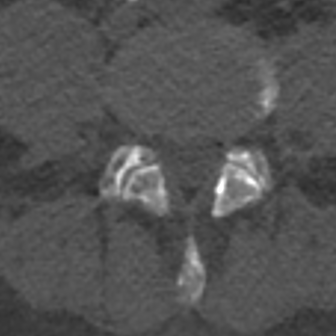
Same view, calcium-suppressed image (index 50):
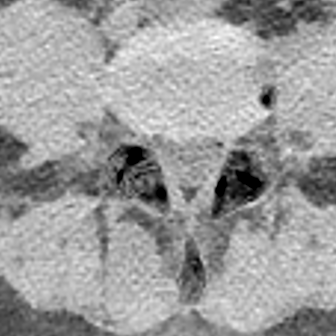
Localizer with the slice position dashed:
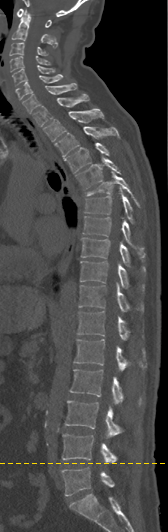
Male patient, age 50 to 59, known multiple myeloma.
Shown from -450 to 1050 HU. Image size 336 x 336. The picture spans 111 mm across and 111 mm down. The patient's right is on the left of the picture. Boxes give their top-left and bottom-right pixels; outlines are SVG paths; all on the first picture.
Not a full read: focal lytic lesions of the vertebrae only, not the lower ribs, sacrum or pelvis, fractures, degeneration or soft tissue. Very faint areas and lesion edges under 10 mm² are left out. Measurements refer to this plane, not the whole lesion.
First image: axial CT of the spine, zoomed in, conventional image; non-contrast, dual-layer spectral CT.
Levels in the slice: L4 and L5.
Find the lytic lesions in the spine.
No lytic lesion was outlined on this cut.